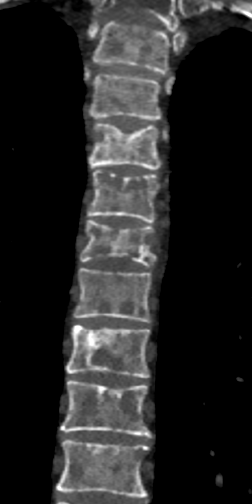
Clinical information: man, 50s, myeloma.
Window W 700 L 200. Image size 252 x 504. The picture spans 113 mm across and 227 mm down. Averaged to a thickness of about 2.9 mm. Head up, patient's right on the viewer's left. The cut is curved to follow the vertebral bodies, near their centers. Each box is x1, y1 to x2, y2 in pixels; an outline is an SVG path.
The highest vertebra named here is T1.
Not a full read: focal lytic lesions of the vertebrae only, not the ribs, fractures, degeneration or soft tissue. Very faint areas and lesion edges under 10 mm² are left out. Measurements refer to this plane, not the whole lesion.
Coronal CT reformat of the spine, virtual monoenergetic reconstruction at 80 keV; unenhanced low-dose dual-energy scan.
Vertebrae in view: T1 to T10.
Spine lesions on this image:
[{"label": "osteolytic lesion", "size": "partly shown", "location": "in 5 parts, outline M107 0L111 7L117 4V0H170L167 16L154 9L148 11L162 22L166 30L114 20L106 22L101 27L98 17L106 11L107 8L104 5Z, x1=137 y1=45 x2=151 y2=65, x1=70 y1=6 x2=94 y2=18, x1=111 y1=43 x2=122 y2=54 and x1=51 y1=7 x2=70 y2=13"},
{"label": "osteolytic lesion", "size": "7 by 3 mm", "location": "x1=109 y1=98 x2=122 y2=105"},
{"label": "osteolytic lesion", "size": "10 by 5 mm", "location": "in 2 parts (size of the first), x1=139 y1=139 x2=151 y2=159 and x1=95 y1=132 x2=103 y2=141"},
{"label": "osteolytic lesion", "size": "11 by 6 mm", "location": "in 2 parts (size of the first), x1=100 y1=172 x2=121 y2=188 and x1=128 y1=180 x2=146 y2=189"},
{"label": "osteolytic lesion", "size": "10 by 5 mm", "location": "x1=89 y1=245 x2=110 y2=256"},
{"label": "osteolytic lesion", "size": "5 by 3 mm", "location": "x1=91 y1=227 x2=101 y2=236"},
{"label": "osteolytic lesion", "size": "5 by 5 mm", "location": "x1=130 y1=233 x2=140 y2=243"},
{"label": "osteolytic lesion", "size": "5 by 3 mm", "location": "x1=144 y1=234 x2=151 y2=243"},
{"label": "osteolytic lesion", "size": "8 by 6 mm", "location": "in 3 parts (size of the first), x1=119 y1=298 x2=133 y2=313, x1=98 y1=302 x2=110 y2=313 and x1=138 y1=309 x2=144 y2=317"},
{"label": "osteolytic lesion", "size": "16 by 8 mm", "location": "in 2 parts (size of the first), x1=92 y1=349 x2=125 y2=370 and x1=78 y1=355 x2=83 y2=367"},
{"label": "osteolytic lesion", "size": "7 by 4 mm", "location": "x1=132 y1=337 x2=140 y2=351"},
{"label": "osteolytic lesion", "size": "15 by 9 mm", "location": "in 2 parts (size of the first), x1=119 y1=390 x2=140 y2=421 and outline M87 392L94 393L97 401L94 408L96 413L94 416H88L86 418L85 425H78L76 423L80 416V411L84 406L82 402L87 399L85 394Z"},
{"label": "osteolytic lesion", "size": "8 by 6 mm", "location": "in 2 parts (size of the first), x1=69 y1=464 x2=83 y2=481 and x1=134 y1=448 x2=142 y2=459"}]